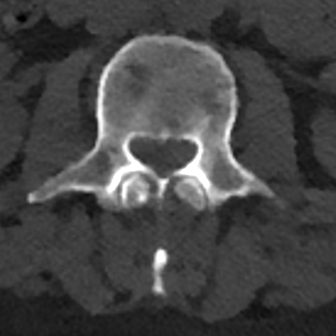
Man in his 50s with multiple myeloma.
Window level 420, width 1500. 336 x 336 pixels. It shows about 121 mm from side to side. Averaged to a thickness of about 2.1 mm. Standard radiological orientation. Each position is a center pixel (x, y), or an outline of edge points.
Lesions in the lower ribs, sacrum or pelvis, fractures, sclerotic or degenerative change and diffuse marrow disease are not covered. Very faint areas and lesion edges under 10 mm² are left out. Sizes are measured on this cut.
Transverse CT image centered on the spine, monoenergetic 40 keV image; unenhanced low-dose dual-energy scan.
Lumbar spine.
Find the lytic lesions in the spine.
- Osteolytic lesion, 10 x 5 mm, seen as 2 separate areas, of which the first was measured, center (138, 71) and center (135, 89).